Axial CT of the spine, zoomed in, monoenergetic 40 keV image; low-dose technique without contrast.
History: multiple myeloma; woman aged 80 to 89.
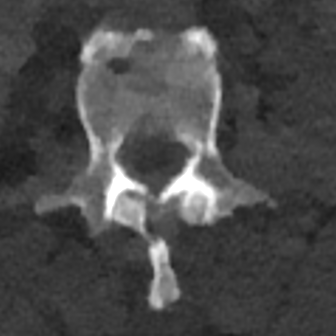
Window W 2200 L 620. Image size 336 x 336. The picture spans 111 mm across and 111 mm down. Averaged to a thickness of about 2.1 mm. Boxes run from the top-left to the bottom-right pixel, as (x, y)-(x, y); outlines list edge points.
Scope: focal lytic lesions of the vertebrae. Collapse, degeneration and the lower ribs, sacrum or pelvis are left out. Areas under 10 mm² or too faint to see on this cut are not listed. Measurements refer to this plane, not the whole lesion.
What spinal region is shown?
Lumbar spine.
The slice cuts parts of L1 and L2.
L2 lies at (36, 29)-(266, 233).
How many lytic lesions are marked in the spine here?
One focal lytic lesion.
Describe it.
Focal lytic lesion, 8 mm, at (106, 57)-(131, 73).